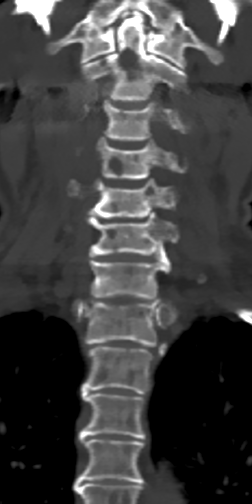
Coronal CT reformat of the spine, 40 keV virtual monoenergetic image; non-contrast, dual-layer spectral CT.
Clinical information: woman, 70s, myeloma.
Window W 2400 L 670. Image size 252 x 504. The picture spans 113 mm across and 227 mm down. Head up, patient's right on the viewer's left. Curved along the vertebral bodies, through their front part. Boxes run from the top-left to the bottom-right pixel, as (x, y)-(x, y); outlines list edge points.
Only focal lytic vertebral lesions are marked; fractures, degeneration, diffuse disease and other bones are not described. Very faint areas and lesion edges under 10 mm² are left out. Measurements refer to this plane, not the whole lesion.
Vertebrae in view: C1 to T5.
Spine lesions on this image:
Focal lytic lesion, 14 x 9 mm, at (119, 50)-(140, 79). 8 x 6 mm focal lytic lesion, at (109, 157)-(123, 174). Focal lytic lesion, 4 x 4 mm, at (107, 230)-(116, 238). 8 x 5 mm focal lytic lesion, at (95, 366)-(108, 382). Focal lytic lesion, 6 x 4 mm, at (125, 370)-(134, 381). 5 x 4 mm focal lytic lesion, at (126, 416)-(134, 427). 9 x 6 mm focal lytic lesion, at (113, 462)-(131, 474). Partly visible focal lytic lesion, seen as 2 separate areas, (122, 492)-(129, 503) and (109, 493)-(116, 503).
Total: eight focal lytic lesions.